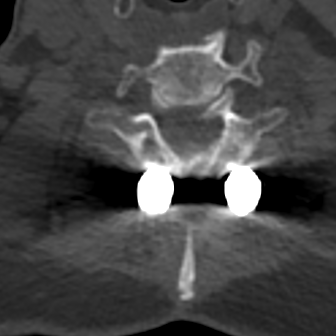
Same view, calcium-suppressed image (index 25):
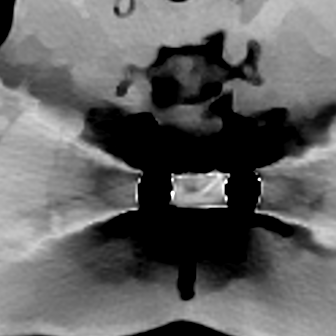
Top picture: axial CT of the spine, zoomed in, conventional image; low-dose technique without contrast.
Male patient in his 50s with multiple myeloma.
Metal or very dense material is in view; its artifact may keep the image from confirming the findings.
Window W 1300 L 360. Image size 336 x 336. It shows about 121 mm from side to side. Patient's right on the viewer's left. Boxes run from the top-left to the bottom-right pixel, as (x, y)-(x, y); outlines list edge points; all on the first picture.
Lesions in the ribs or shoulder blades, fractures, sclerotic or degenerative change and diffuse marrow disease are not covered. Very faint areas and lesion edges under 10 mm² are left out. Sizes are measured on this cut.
The slice lies in the cervical and thoracic spine.
Levels in the slice: C6, C7 and T1.
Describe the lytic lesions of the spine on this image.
No focal lytic lesion is marked on this image.